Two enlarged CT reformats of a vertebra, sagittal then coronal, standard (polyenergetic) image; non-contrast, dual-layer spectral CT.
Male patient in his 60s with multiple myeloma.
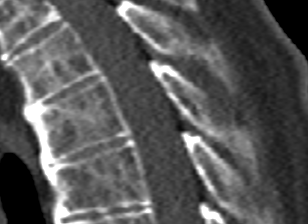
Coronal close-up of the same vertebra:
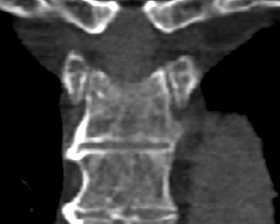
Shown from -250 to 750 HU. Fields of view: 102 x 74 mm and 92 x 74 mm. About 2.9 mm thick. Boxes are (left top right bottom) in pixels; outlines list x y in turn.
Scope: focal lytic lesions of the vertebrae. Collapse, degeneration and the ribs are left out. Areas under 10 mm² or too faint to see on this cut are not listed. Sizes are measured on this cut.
Thoracic spine.
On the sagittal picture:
Lytic lesion, partly shown, at (0 0 15 25). 6 x 3 mm lytic lesion, at (33 80 44 96). Lytic lesion, 5 x 3 mm, at (54 60 62 75). Lytic lesion, 7 x 5 mm, at (69 56 88 72). 5 x 4 mm lytic lesion, at (63 121 74 136). 7 x 5 mm lytic lesion, at (69 169 89 185). 5 x 4 mm lytic lesion, at (120 149 133 163).
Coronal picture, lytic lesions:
Lytic lesion, 6 x 4 mm, at (93 120 109 131). Lytic lesion, 6 x 4 mm, at (122 112 135 127).